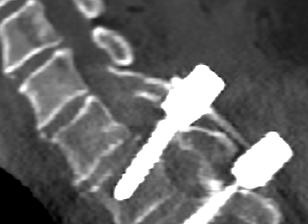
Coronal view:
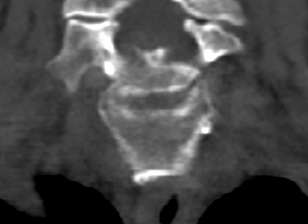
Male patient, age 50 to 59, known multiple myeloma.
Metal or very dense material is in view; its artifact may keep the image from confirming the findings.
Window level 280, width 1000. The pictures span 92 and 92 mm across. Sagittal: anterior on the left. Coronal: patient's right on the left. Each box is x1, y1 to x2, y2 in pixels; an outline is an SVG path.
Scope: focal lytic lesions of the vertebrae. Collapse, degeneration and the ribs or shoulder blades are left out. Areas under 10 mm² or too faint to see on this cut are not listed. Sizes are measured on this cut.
Two enlarged CT reformats of a vertebra, sagittal then coronal, conventional image; unenhanced low-dose dual-energy scan.
The pictures show the cervical and thoracic spine.
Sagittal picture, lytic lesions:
- 1.0 x 0.5 cm focal lytic lesion, at x1=17 y1=16 x2=38 y2=44.
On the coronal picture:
No focal lytic lesion is marked on this image.